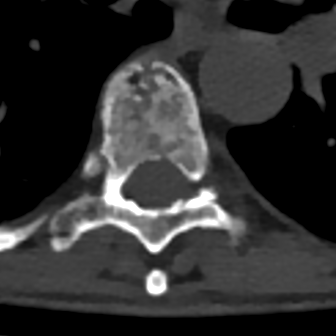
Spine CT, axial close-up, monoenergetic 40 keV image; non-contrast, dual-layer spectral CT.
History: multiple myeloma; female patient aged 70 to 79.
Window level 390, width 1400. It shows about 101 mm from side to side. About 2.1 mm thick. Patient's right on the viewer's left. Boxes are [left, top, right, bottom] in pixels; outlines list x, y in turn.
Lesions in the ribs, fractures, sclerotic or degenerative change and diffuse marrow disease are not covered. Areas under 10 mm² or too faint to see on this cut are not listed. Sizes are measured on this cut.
Region: thoracic spine.
Spine lesions on this image:
Focal osteolytic lesion, 17 by 9 mm, outline [146, 67, 161, 71, 153, 72, 138, 81, 142, 89, 147, 89, 152, 80, 157, 89, 151, 94, 151, 104, 142, 108, 140, 117, 135, 119, 131, 117, 143, 98, 136, 93, 136, 85, 129, 83, 128, 79, 134, 73, 141, 73].
Summary: one focal osteolytic lesion.